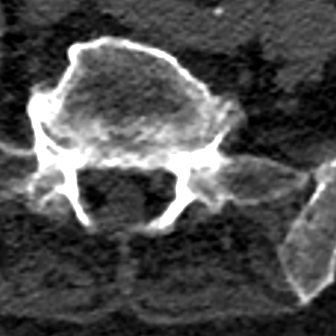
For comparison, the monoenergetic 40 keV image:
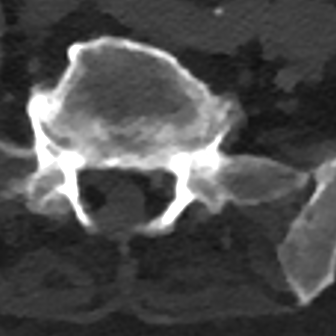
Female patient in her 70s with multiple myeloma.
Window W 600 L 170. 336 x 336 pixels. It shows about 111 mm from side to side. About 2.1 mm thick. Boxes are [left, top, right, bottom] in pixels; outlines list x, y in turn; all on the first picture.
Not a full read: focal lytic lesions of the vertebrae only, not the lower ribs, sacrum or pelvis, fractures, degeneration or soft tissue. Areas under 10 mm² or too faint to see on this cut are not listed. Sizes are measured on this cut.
First image: axial CT of the spine, zoomed in, conventional image; low-dose technique without contrast.
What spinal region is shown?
The slice lies in the lumbar spine.
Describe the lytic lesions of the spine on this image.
No lytic lesion was outlined on this cut.